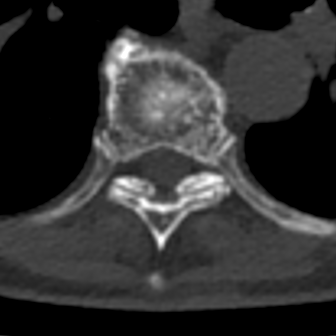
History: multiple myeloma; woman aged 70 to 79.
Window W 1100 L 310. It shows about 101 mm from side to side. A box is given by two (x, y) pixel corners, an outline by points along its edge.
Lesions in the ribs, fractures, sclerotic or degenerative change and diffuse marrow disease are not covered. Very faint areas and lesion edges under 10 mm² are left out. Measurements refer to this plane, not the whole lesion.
Axial CT slice, enlarged on the vertebra, 80 keV virtual monoenergetic image; unenhanced low-dose dual-energy scan.
Region: thoracic spine.
The vertebra's cross-section is at (104, 39)-(225, 246).
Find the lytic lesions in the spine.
| Finding | Size | Location |
|---|---|---|
| osteolytic lesion | 5 mm | (109, 130)-(123, 144) |
| osteolytic lesion | 6 mm | seen as 2 separate areas, of which the first was measured, (168, 68)-(186, 80) and (178, 123)-(188, 135) |